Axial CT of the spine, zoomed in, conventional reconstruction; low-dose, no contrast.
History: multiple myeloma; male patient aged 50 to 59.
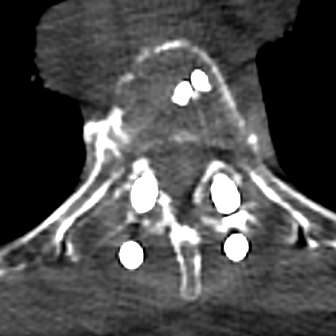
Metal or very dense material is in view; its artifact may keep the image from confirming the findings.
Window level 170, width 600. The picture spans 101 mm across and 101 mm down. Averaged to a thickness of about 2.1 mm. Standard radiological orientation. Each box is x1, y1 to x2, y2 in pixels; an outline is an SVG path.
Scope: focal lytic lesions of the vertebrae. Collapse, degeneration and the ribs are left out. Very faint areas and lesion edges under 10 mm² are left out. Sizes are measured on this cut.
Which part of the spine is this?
Region: thoracic spine.
The vertebra's cross-section is at x1=92 y1=41 x2=241 y2=297.
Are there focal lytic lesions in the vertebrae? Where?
No lytic lesion is recorded on this cut.